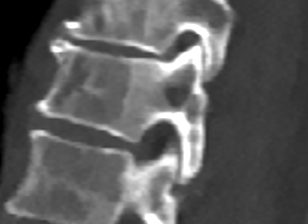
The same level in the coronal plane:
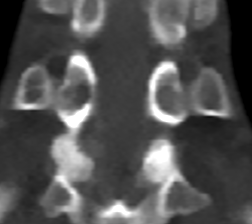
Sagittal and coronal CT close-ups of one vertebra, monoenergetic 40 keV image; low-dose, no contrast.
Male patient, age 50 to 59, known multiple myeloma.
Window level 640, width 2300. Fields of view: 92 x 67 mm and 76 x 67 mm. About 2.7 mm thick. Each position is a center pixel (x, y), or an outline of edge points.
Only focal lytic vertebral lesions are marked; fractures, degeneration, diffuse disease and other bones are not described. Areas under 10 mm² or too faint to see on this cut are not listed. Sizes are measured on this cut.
The pictures show the thoracic spine.
Centered on T11. Neighbors in view: T10 and T12.
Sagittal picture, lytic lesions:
- Focal osteolytic lesion, 1.3 x 0.5 cm, outline (79, 56) (85, 58) (80, 65) (86, 72) (83, 83) (79, 90) (73, 89) (64, 95) (62, 87) (71, 77) (75, 59).
- Focal osteolytic lesion, 0.7 x 0.6 cm, at center (176, 95).
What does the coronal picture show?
Focal osteolytic lesion, 0.6 x 0.5 cm, at center (82, 93).
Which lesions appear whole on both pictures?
Sagittal center (176, 95) matches coronal center (82, 93); AP 6 mm, transverse 5 mm, craniocaudal 6 mm.